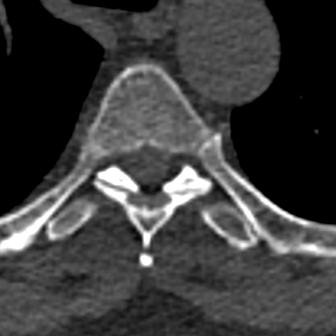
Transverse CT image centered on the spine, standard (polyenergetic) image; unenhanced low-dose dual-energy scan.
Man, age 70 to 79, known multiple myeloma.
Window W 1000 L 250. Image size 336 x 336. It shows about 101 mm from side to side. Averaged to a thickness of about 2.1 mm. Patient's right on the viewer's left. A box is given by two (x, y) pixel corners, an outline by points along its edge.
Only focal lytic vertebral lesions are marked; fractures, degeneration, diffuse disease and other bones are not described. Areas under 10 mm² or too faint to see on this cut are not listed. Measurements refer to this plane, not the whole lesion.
The slice lies in the thoracic spine.
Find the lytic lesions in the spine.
No focal lytic lesion is marked on this image.